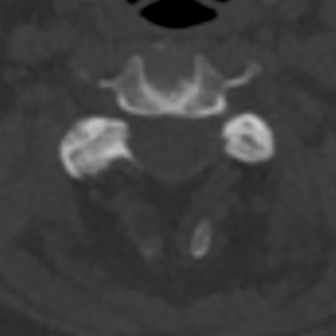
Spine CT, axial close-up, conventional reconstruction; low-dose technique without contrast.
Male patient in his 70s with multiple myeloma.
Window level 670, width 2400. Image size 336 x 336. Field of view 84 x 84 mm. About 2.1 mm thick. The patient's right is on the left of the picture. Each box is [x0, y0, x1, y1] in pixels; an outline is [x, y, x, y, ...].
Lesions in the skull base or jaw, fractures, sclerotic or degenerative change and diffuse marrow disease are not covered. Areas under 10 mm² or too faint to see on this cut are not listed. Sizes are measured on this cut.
Region: cervical spine.
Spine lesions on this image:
No lytic lesion was outlined on this cut.